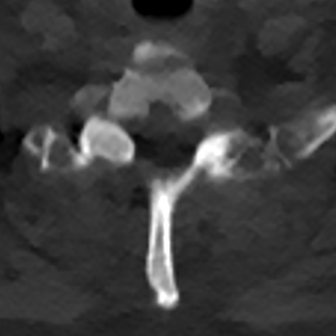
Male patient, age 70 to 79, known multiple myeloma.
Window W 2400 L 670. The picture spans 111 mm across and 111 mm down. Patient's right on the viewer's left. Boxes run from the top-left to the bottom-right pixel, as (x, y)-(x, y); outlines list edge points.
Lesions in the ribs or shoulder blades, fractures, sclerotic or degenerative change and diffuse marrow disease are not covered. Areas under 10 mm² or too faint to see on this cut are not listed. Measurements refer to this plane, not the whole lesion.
Transverse CT image centered on the spine, monoenergetic 40 keV image; unenhanced low-dose dual-energy scan.
Cervical and thoracic spine.
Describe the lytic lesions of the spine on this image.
No lytic lesion was outlined on this cut.